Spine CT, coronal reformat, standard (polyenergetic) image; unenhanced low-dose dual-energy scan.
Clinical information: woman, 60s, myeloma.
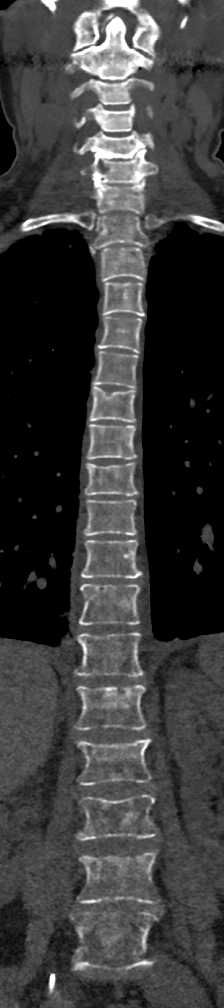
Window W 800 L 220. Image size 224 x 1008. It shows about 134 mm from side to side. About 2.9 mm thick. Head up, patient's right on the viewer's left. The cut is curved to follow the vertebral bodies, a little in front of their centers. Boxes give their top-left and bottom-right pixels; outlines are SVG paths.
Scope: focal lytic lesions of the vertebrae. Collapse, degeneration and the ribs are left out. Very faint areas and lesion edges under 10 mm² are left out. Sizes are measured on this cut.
Vertebrae in view: C1 to L5.
Levels:
C1: x1=74 y1=12 x2=159 y2=55; C2: x1=66 y1=17 x2=153 y2=79; C3: x1=71 y1=79 x2=153 y2=104; C4: x1=76 y1=105 x2=149 y2=131; C5: x1=75 y1=132 x2=153 y2=158; C6: x1=81 y1=150 x2=158 y2=182; C7: x1=93 y1=180 x2=144 y2=212; T1: x1=94 y1=215 x2=147 y2=247; T2: x1=100 y1=248 x2=146 y2=280; T3: x1=103 y1=282 x2=143 y2=315; T4: x1=98 y1=317 x2=142 y2=351; T5: x1=94 y1=351 x2=137 y2=387; T6: x1=91 y1=388 x2=135 y2=422; T7: x1=87 y1=425 x2=135 y2=459; T8: x1=84 y1=463 x2=137 y2=494; T9: x1=84 y1=500 x2=135 y2=535; T10: x1=81 y1=540 x2=140 y2=577; T11: x1=79 y1=584 x2=138 y2=624; T12: x1=74 y1=633 x2=142 y2=676; L1: x1=75 y1=685 x2=145 y2=729; L2: x1=78 y1=739 x2=150 y2=784; L3: x1=76 y1=795 x2=156 y2=839; L4: x1=77 y1=853 x2=158 y2=902; L5: x1=71 y1=912 x2=156 y2=965
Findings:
Osteolytic lesion, 8 x 5 mm, at x1=97 y1=160 x2=108 y2=172. Osteolytic lesion, 5 x 4 mm, at x1=109 y1=296 x2=115 y2=303. 8 x 6 mm osteolytic lesion, at x1=120 y1=660 x2=130 y2=672. Osteolytic lesion, 8 x 6 mm, at x1=89 y1=692 x2=101 y2=701. 7 x 6 mm osteolytic lesion, at x1=113 y1=762 x2=123 y2=772. 11 x 6 mm osteolytic lesion, at x1=131 y1=763 x2=144 y2=778. 29 x 14 mm osteolytic lesion, in 3 parts (size of the first), outline M137 798H147L150 801V804L145 809V814L141 819H138L139 814L133 810L118 812L117 816L120 818V821L118 822L119 827L117 828L107 816H104L103 811L110 806L121 803H127L128 806H132L133 800Z, x1=89 y1=801 x2=99 y2=820 and x1=137 y1=829 x2=153 y2=833. 5 x 3 mm osteolytic lesion, at x1=91 y1=862 x2=96 y2=869.
Summary: eight osteolytic lesions. The largest measures 29 x 14 mm.